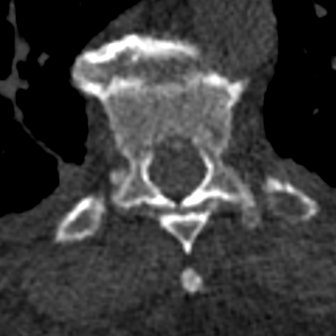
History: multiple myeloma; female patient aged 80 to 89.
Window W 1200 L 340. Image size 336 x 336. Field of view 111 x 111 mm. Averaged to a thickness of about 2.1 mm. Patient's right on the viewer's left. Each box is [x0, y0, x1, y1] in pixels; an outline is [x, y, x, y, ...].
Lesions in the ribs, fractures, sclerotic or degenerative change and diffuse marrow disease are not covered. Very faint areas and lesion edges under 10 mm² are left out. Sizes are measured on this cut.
Transverse CT image centered on the spine, conventional reconstruction; low-dose technique without contrast.
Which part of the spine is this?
Thoracic spine.
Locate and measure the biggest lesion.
No lytic lesion was outlined on this cut.